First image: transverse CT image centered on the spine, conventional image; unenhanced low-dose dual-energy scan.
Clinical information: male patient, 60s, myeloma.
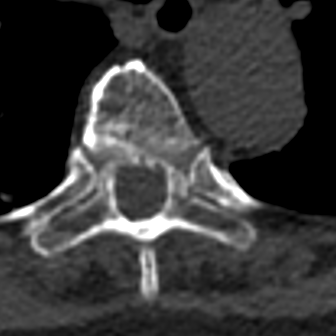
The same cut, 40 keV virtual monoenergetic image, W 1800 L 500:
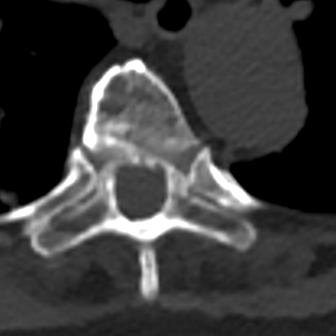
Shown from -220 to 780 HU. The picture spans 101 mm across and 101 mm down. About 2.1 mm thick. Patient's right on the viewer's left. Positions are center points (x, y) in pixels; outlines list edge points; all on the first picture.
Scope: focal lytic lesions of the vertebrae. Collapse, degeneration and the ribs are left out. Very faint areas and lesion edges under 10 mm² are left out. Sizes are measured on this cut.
Thoracic spine.
Levels in the slice: T5 and T6.
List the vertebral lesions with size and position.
| Finding | Size | Location |
|---|---|---|
| focal osteolytic lesion | 13 x 9 mm | outline (121, 75) (128, 77) (130, 90) (136, 89) (131, 101) (131, 111) (127, 105) (115, 114) (101, 110) (100, 106) (109, 99) (109, 89) (113, 80) |